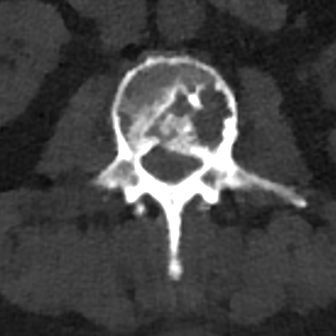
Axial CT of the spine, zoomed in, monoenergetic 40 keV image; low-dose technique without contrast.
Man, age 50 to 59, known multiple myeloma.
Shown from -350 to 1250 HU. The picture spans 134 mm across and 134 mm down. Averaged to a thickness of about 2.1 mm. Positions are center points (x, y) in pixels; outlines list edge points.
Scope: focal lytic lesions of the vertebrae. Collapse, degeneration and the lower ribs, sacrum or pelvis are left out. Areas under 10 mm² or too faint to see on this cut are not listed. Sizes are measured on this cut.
Region: lumbar spine.
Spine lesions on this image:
- 9 x 4 mm focal lytic lesion, at center (124, 122).
- 29 x 22 mm focal lytic lesion, in 2 parts (size of the first), outline (209, 85) (216, 92) (223, 94) (230, 111) (222, 120) (222, 129) (219, 133) (222, 139) (216, 145) (201, 142) (188, 113) (178, 116) (170, 111) (165, 118) (159, 117) (176, 101) (177, 95) (184, 95) (194, 111) (201, 109) (203, 107) (201, 93) and center (153, 131).
- 4 x 3 mm focal lytic lesion, at center (208, 178).